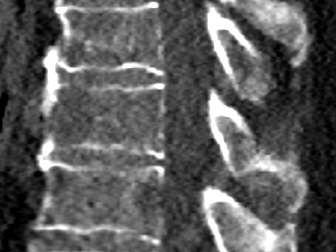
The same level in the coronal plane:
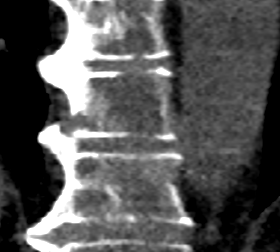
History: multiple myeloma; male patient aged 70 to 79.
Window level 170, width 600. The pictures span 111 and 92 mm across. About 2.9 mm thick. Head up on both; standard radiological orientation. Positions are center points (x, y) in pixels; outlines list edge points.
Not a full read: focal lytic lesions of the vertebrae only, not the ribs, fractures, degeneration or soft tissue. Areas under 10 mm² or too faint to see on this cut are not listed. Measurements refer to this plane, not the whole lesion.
Spine CT, one level in sagittal and coronal reformats, standard (polyenergetic) image; unenhanced low-dose dual-energy scan.
Thoracic spine.
The pictures are centered on T9. Neighbors in view: T7, T8, T10 and T11.
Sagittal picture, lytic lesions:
Osteolytic lesion, 7 x 5 mm, at center (75, 50). 20 x 12 mm osteolytic lesion, at center (73, 117). 6 x 3 mm osteolytic lesion, at center (59, 178). 11 x 8 mm osteolytic lesion, at center (147, 199).
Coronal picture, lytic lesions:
Partly visible osteolytic lesion, outline (126, 0) (135, 0) (133, 6) (141, 16) (147, 31) (147, 37) (144, 40) (132, 44) (125, 43) (125, 33) (136, 26) (137, 18) (129, 16) (122, 8). Osteolytic lesion, 28 x 18 mm, outline (119, 76) (151, 79) (162, 118) (159, 132) (149, 135) (126, 131) (119, 121) (107, 113) (110, 101) (102, 91) (92, 86) (91, 80). 8 x 6 mm osteolytic lesion, at center (86, 167). Osteolytic lesion, 11 x 8 mm, at center (93, 201).
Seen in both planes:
The lesion at center (73, 117) (sagittal) is the one at center (126, 105) (coronal): 12 mm front to back, 24 mm side to side, 20 mm tall.